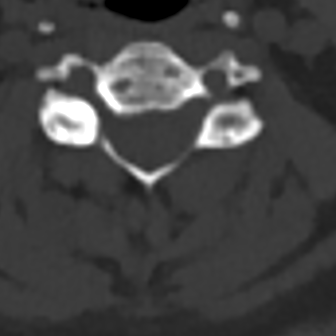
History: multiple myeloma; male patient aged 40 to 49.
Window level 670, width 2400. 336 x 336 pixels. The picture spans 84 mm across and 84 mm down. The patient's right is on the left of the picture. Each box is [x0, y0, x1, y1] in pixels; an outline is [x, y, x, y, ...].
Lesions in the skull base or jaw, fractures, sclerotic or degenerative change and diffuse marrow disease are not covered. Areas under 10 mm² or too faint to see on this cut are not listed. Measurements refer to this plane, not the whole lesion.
Spine CT, axial close-up, 40 keV virtual monoenergetic image; low-dose, no contrast.
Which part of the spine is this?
The slice lies in the cervical spine.
The slice cuts parts of C4 and C5.
Vertebra: [39, 43, 261, 147].
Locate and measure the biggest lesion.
No lytic lesion was outlined on this cut.